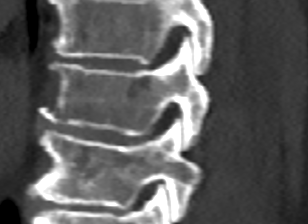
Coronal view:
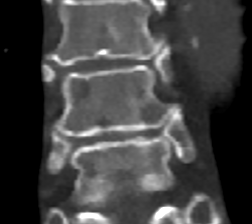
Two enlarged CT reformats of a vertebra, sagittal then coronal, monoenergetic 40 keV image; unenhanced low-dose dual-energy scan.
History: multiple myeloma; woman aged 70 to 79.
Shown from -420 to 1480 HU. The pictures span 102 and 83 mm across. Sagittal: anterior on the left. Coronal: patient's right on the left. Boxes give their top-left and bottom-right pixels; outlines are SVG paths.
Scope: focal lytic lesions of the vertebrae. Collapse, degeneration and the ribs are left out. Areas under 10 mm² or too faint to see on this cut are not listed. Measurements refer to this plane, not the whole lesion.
Thoracic spine.
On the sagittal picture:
1.2 x 0.5 cm focal osteolytic lesion, at x1=74 y1=4 x2=90 y2=41. 0.9 x 0.5 cm focal osteolytic lesion, at x1=127 y1=77 x2=149 y2=97.
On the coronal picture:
Focal osteolytic lesion, 0.7 x 0.5 cm, at x1=75 y1=82 x2=89 y2=99.
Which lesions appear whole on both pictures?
The lesion at x1=127 y1=77 x2=149 y2=97 (sagittal) is the one at x1=75 y1=82 x2=89 y2=99 (coronal): 7 mm front to back, 5 mm side to side, 7 mm tall.